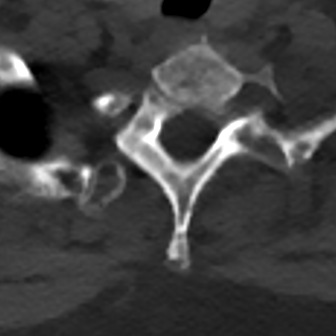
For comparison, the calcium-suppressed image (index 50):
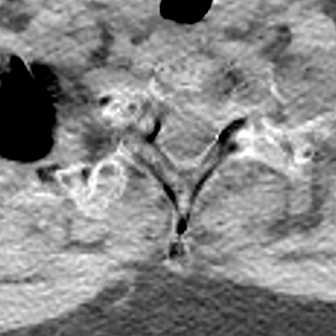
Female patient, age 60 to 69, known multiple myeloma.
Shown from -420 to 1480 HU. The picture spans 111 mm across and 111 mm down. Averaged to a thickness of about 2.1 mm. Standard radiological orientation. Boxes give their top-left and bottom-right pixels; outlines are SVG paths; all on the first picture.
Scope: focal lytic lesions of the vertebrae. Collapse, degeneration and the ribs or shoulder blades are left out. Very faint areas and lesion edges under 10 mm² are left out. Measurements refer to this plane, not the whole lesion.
Top picture: axial CT of the spine, zoomed in, monoenergetic 40 keV image; unenhanced low-dose dual-energy scan.
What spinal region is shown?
Cervical and thoracic spine.
Levels in the slice: C7, T1 and T2.
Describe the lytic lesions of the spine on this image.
No lytic lesion is recorded on this cut.